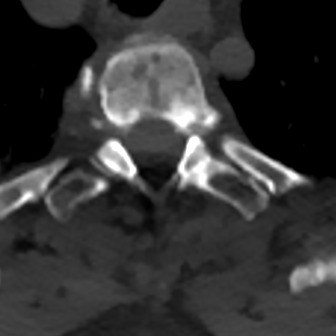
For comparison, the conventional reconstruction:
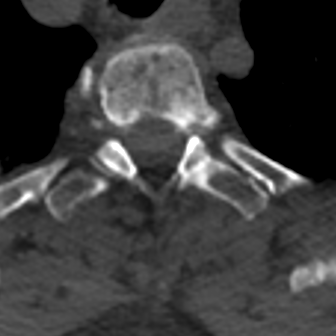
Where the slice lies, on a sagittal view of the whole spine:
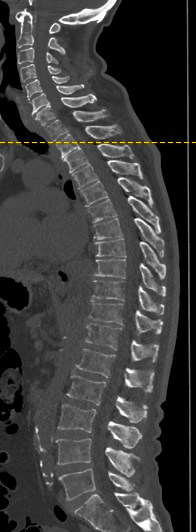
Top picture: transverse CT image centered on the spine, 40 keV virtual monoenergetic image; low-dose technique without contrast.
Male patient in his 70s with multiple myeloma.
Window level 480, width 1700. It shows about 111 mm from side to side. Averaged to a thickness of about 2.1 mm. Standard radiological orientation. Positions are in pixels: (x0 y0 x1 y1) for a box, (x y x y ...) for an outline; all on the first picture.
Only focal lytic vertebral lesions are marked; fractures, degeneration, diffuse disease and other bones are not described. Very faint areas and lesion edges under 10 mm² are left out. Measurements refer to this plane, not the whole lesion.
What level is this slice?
The slice cuts parts of T2 and T3.
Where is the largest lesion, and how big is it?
9 mm focal lytic lesion, at (148 82 159 109).
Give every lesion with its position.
6 mm focal lytic lesion, at (133 62 147 78).
9 mm focal lytic lesion, at (148 82 159 109).